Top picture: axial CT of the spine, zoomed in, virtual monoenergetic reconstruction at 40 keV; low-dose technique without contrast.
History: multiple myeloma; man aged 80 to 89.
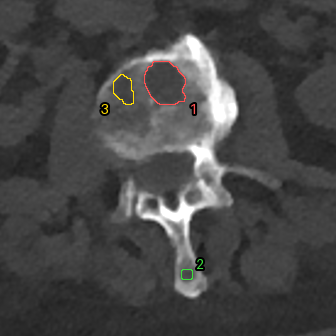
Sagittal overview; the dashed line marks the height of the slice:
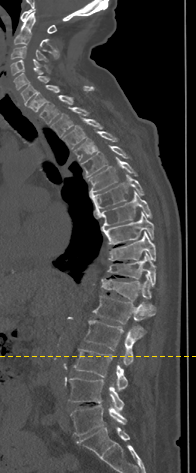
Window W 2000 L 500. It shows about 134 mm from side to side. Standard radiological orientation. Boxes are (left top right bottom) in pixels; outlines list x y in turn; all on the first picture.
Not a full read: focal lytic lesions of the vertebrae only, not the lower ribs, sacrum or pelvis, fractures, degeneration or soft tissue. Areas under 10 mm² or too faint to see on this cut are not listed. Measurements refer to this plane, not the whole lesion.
Levels in the slice: L2 and L3.
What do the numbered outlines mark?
1. Osteolytic lesion, 19 x 15 mm, outline (154 62 168 62 183 77 184 83 181 88 184 96 183 100 174 103 160 103 151 95 145 82 145 75).
2. Osteolytic lesion, 4 x 3 mm, at (182 270 191 278).
3. Osteolytic lesion, 12 x 7 mm, outline (121 75 130 81 130 90 132 92 132 102 130 103 124 102 114 92 114 82).